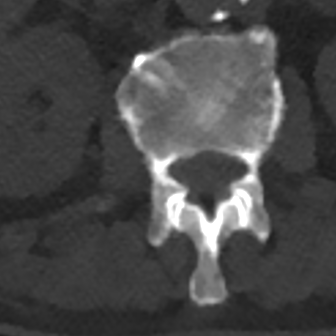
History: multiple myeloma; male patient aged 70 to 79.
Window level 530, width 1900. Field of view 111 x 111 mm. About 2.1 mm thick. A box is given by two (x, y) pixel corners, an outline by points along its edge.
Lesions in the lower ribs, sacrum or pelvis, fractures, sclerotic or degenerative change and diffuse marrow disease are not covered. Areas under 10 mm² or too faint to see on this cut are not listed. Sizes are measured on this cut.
Transverse CT image centered on the spine, 40 keV virtual monoenergetic image; non-contrast, dual-layer spectral CT.
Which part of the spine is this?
Region: lumbar spine.
The vertebra's cross-section is at (118, 30)-(281, 245).
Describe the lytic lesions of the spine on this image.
No lytic lesion is recorded on this cut.